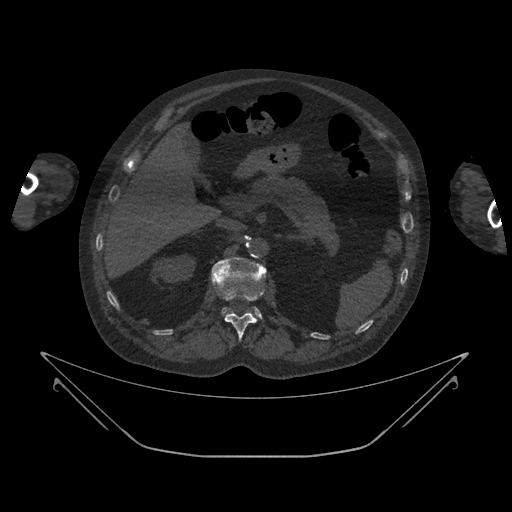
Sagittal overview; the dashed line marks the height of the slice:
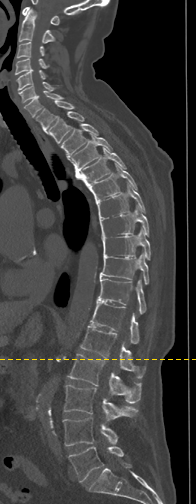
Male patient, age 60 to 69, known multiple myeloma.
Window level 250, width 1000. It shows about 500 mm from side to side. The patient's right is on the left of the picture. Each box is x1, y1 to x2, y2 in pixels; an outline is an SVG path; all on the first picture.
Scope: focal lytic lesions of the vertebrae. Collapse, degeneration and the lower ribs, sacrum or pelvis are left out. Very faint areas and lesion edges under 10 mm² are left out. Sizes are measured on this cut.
First image: CT, axial slice, full field of view, conventional image; low-dose technique without contrast.
The slice cuts parts of L1 and L2.
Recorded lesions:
No lytic lesion was outlined on this cut.